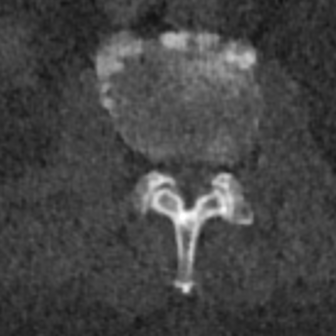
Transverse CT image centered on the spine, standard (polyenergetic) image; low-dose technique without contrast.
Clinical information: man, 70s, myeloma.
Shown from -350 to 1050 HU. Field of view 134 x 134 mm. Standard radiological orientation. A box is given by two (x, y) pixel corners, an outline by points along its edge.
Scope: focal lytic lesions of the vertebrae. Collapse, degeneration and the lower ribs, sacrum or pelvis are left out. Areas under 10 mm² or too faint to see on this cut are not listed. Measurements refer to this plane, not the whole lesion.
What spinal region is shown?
Region: lumbar spine.
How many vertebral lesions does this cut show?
No lytic lesion was outlined on this cut.